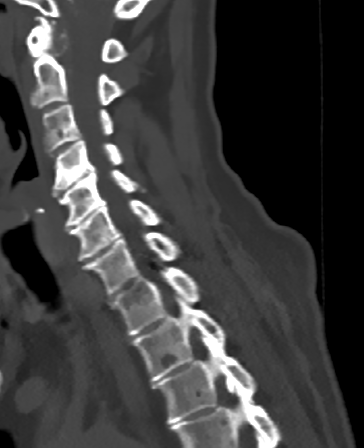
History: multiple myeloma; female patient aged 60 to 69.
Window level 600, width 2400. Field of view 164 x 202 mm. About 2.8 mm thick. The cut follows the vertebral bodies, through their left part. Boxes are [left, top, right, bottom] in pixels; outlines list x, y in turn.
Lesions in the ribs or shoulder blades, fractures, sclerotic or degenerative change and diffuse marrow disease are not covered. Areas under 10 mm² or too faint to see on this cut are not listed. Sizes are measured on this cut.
Spine CT, sagittal reformat, virtual monoenergetic reconstruction at 40 keV; non-contrast, dual-layer spectral CT.
Levels shown: C1 to T4.
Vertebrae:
C1: [27, 17, 127, 62]; C2: [32, 35, 120, 105]; C3: [42, 105, 112, 149]; C4: [53, 139, 122, 195]; C5: [59, 170, 135, 226]; C6: [69, 200, 160, 260]; C7: [84, 232, 178, 294]; T1: [113, 267, 199, 334]; T2: [134, 301, 224, 380]; T3: [155, 338, 253, 422]; T4: [171, 390, 280, 447]
Findings:
8 by 5 mm focal osteolytic lesion, at [161, 353, 176, 367].
In all, one focal osteolytic lesion on this image.